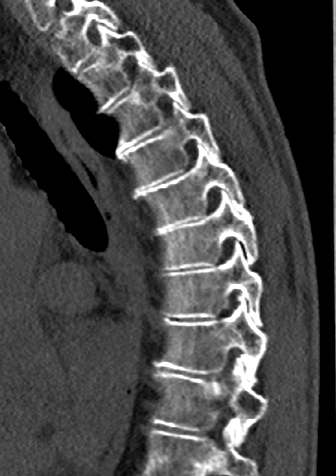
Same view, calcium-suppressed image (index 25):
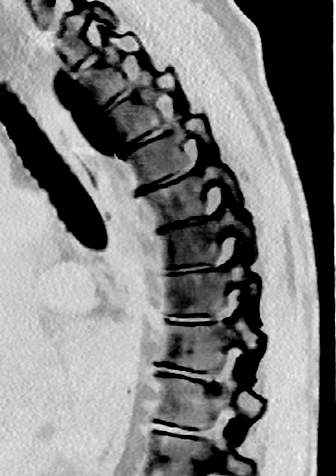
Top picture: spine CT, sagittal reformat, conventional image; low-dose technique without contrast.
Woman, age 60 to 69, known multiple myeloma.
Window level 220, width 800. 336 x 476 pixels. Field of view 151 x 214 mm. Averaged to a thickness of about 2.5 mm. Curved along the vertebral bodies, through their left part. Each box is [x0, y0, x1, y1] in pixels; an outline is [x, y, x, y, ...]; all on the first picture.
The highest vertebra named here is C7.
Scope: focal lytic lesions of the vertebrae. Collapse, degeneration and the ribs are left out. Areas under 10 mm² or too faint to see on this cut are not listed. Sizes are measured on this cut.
Vertebrae in view: C7 to T10.
Vertebrae:
C7: [24, 0, 54, 29]
T1: [57, 0, 119, 70]
T2: [78, 26, 154, 108]
T3: [107, 61, 189, 147]
T4: [117, 101, 218, 191]
T5: [135, 144, 245, 231]
T6: [159, 196, 257, 268]
T7: [166, 244, 262, 323]
T8: [156, 296, 266, 383]
T9: [153, 359, 266, 444]
T10: [142, 423, 259, 475]
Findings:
| Finding | Size | Location |
|---|---|---|
| lytic lesion | 7 x 4 mm | [64, 47, 72, 61] |
| lytic lesion | 7 x 5 mm | [120, 38, 134, 49] |